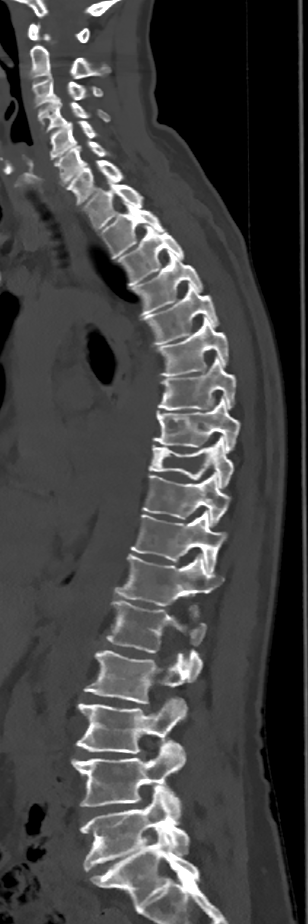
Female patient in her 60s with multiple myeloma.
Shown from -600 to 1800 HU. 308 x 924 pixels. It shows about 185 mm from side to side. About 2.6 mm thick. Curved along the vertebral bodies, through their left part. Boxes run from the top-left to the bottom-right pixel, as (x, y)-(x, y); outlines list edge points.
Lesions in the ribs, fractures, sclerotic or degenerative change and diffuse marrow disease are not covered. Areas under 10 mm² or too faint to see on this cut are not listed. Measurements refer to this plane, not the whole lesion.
Sagittal reconstruction of a spine CT, monoenergetic 40 keV image; non-contrast, dual-layer spectral CT.
Vertebrae in view: C1 to L5.
Vertebrae:
C1: (29, 24)-(89, 42)
C2: (30, 45)-(109, 78)
C3: (32, 75)-(102, 105)
C4: (38, 99)-(108, 130)
C5: (51, 120)-(95, 159)
C6: (54, 142)-(106, 183)
C7: (67, 161)-(121, 203)
T1: (83, 184)-(141, 228)
T2: (101, 203)-(163, 257)
T3: (118, 226)-(183, 284)
T4: (133, 252)-(202, 314)
T5: (144, 284)-(218, 343)
T6: (158, 318)-(228, 375)
T7: (159, 359)-(235, 409)
T8: (154, 399)-(239, 451)
T9: (149, 437)-(233, 487)
T10: (143, 475)-(229, 525)
T11: (131, 512)-(226, 572)
T12: (115, 555)-(222, 605)
L1: (106, 601)-(206, 651)
L2: (85, 650)-(202, 703)
L3: (76, 698)-(187, 752)
L4: (71, 742)-(186, 822)
L5: (80, 787)-(188, 870)
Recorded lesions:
Osteolytic lesion, 7 by 5 mm, at (168, 420)-(177, 428). Osteolytic lesion, 5 by 4 mm, at (198, 423)-(204, 429). 26 by 12 mm osteolytic lesion, outline (202, 454) (204, 454) (204, 460) (201, 466) (194, 473) (181, 467) (163, 466) (163, 460) (172, 455) (177, 458) (191, 458). Osteolytic lesion, 5 by 3 mm, at (208, 536)-(216, 540).
Summary: four osteolytic lesions. Largest: 26 by 12 mm.